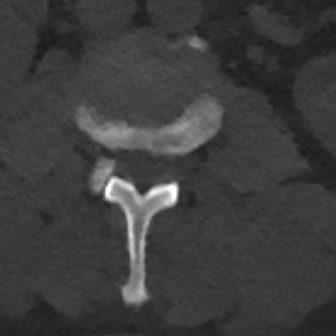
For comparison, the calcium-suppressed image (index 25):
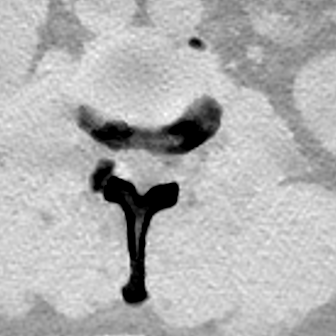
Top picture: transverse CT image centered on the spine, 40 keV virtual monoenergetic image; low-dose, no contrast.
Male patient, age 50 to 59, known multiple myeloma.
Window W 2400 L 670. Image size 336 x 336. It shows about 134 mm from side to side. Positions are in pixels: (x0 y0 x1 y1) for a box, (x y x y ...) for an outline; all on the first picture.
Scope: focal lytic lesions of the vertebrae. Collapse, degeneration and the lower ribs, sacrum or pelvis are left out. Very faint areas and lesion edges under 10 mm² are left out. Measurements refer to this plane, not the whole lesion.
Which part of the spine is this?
The slice lies in the lumbar spine.
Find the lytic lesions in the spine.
No focal lytic lesion is marked on this image.